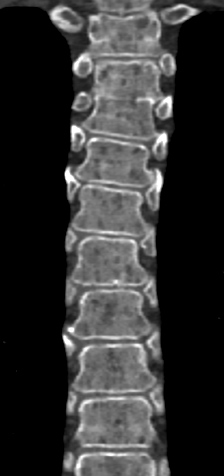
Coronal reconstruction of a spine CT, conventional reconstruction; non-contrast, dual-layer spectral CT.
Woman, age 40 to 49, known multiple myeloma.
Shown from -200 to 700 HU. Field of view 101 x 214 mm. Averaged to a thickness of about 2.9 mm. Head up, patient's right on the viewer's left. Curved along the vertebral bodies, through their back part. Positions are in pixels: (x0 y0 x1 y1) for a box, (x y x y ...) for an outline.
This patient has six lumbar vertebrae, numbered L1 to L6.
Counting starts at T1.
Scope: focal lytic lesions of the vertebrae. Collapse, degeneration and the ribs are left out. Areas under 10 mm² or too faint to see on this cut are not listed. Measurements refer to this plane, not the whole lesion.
Vertebrae in view: T1 to T11.
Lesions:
[{"label": "focal lytic lesion", "size": "0.6 x 0.4 cm", "location": "(135 18 147 27)"},
{"label": "focal lytic lesion", "size": "0.4 x 0.3 cm", "location": "(130 89 137 97)"},
{"label": "focal lytic lesion", "size": "0.4 x 0.3 cm", "location": "(99 147 107 154)"},
{"label": "focal lytic lesion", "size": "1.1 x 0.6 cm", "location": "(102 301 116 324)"}]